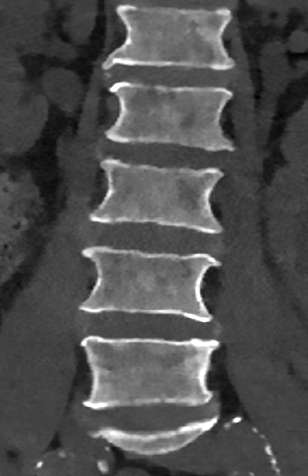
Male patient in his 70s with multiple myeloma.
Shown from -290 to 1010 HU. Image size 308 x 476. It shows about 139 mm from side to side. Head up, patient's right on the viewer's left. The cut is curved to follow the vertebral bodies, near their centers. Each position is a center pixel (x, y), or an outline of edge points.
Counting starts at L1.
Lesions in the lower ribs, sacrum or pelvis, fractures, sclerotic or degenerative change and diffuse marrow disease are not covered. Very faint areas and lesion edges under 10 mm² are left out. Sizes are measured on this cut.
Coronal CT reformat of the spine, virtual monoenergetic reconstruction at 40 keV; low-dose technique without contrast.
The image shows L1 to L5.
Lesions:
No lytic lesion was outlined on this cut.